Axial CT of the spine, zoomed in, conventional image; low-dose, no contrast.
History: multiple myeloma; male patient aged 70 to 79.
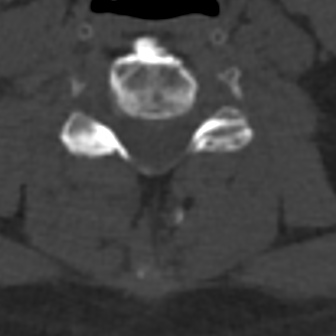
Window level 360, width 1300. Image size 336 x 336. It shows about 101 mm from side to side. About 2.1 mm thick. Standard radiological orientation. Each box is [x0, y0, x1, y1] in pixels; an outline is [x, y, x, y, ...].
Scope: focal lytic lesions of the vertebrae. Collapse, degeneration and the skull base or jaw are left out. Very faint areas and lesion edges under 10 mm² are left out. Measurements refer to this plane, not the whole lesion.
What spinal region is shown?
Region: cervical spine.
The slice cuts parts of C5 and C6.
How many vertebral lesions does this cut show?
One osteolytic lesion.
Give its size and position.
- Osteolytic lesion, 7 by 5 mm, at [160, 67, 179, 86].